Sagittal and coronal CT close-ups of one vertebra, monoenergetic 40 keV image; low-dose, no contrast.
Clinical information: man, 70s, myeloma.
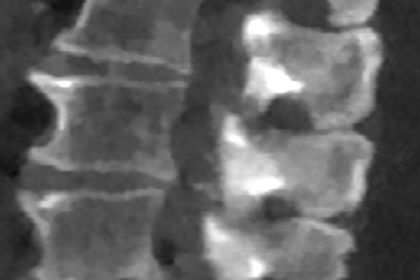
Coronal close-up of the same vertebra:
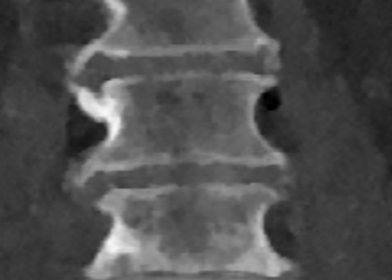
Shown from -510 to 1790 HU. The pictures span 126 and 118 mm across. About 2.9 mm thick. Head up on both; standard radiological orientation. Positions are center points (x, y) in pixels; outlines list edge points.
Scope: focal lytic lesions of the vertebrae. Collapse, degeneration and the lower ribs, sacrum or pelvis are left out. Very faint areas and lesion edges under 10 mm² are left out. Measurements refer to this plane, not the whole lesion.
Lumbar spine.
Centered on L3. Neighbors in view: L1, L2 and L4.
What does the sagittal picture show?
- 6 x 4 mm focal lytic lesion, at center (95, 103).
- 7 x 4 mm focal lytic lesion, at center (128, 104).
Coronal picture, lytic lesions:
7 x 4 mm focal lytic lesion, at center (167, 97).
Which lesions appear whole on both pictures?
Sagittal center (128, 104) matches coronal center (167, 97); AP 7 mm, transverse 7 mm, craniocaudal 5 mm.